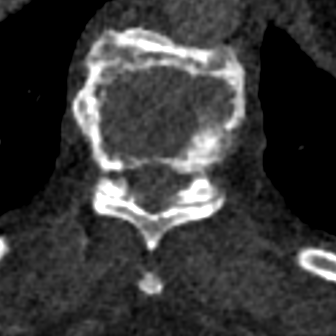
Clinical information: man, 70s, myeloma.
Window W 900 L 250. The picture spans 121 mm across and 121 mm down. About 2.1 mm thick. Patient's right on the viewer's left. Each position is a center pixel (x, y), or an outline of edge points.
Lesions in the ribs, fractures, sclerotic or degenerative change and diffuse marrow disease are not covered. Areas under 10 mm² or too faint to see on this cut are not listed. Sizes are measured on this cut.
Axial CT of the spine, zoomed in, standard (polyenergetic) image; low-dose technique without contrast.
Region: thoracic spine.
Levels in the slice: T9, T10 and T11.
Spine lesions on this image:
| Finding | Size | Location |
|---|---|---|
| focal osteolytic lesion | 50 x 33 mm | outline (163, 67) (205, 77) (208, 84) (218, 79) (233, 94) (230, 115) (215, 122) (197, 108) (203, 126) (169, 157) (122, 157) (110, 151) (101, 134) (107, 88) (124, 71) (150, 74) |